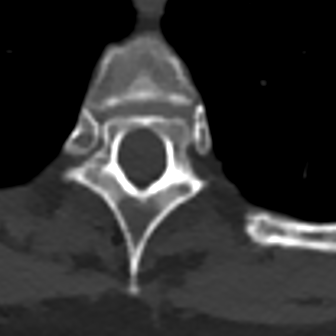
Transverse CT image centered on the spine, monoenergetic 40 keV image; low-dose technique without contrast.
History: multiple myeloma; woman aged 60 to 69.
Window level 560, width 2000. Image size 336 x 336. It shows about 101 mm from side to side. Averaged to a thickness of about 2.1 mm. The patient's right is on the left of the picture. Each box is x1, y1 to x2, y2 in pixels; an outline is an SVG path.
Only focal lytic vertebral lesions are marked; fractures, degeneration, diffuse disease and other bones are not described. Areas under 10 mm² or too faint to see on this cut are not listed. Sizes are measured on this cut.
The slice lies in the thoracic spine.
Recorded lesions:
| Label | Size on this cut | Position |
|---|---|---|
| focal osteolytic lesion | 8 x 6 mm | outline M135 210L148 217L142 231L137 235L131 231L127 222Z |